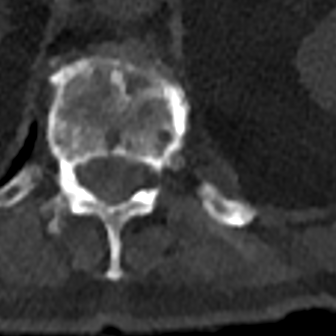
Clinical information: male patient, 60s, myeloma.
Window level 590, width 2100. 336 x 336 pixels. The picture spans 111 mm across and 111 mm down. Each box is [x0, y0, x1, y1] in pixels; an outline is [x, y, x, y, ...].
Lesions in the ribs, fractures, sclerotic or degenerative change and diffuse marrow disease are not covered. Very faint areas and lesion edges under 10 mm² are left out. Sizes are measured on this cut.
Axial CT of the spine, zoomed in, virtual monoenergetic reconstruction at 40 keV; low-dose, no contrast.
Thoracic spine.
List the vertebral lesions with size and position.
[{"label": "focal osteolytic lesion", "size": "7 by 5 mm", "location": "[105, 128, 120, 149]"},
{"label": "focal osteolytic lesion", "size": "8 by 6 mm", "location": "[126, 74, 147, 93]"},
{"label": "focal osteolytic lesion", "size": "5 by 3 mm", "location": "[158, 131, 171, 140]"}]